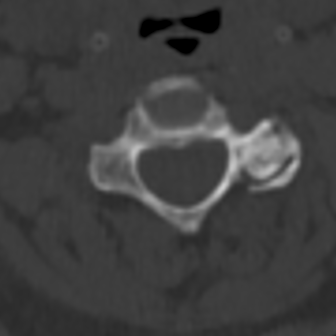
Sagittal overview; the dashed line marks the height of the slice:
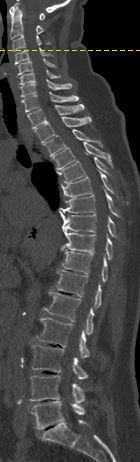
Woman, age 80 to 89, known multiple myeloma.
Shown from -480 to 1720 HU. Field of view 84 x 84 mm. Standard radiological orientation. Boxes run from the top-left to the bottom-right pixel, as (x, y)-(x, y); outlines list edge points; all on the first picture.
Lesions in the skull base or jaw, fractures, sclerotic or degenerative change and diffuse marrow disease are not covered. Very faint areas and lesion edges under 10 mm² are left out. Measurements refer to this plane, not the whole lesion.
Top picture: axial CT of the spine, zoomed in, conventional reconstruction; low-dose, no contrast.
Levels in the slice: C3 and C4.
Recorded lesions:
No lytic lesion is recorded on this cut.